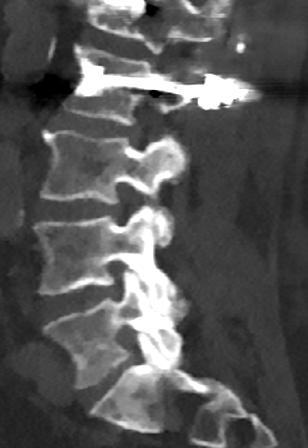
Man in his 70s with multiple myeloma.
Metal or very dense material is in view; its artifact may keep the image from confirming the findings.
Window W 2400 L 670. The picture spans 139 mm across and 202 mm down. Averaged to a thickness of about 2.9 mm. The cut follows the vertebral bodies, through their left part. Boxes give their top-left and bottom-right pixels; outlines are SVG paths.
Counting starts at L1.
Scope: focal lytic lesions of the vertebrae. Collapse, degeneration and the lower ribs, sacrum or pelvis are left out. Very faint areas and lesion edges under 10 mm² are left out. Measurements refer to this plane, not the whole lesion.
Spine CT, sagittal reformat, 40 keV virtual monoenergetic image; unenhanced low-dose dual-energy scan.
The image shows L1 to L5.
Levels:
L1: x1=88 y1=0 x2=230 y2=53
L2: x1=64 y1=46 x2=195 y2=125
L3: x1=40 y1=130 x2=183 y2=245
L4: x1=33 y1=206 x2=181 y2=314
L5: x1=42 y1=272 x2=184 y2=387
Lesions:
[{"label": "focal lytic lesion", "size": "11 x 8 mm", "location": "x1=83 y1=159 x2=106 y2=177"}]